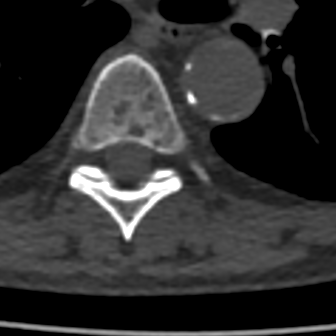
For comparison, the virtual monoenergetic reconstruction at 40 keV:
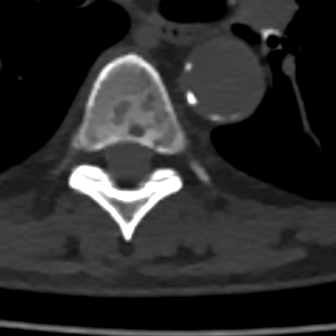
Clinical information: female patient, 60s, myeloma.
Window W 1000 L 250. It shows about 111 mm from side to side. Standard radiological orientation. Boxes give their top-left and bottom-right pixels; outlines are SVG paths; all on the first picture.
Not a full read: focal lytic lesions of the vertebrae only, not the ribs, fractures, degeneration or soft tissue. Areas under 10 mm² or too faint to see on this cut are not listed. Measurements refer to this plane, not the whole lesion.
First image: spine CT, axial close-up, conventional image; low-dose, no contrast.
The slice lies in the thoracic spine.
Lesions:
7 x 4 mm lytic lesion, at x1=114 y1=101 x2=127 y2=119. 5 x 3 mm lytic lesion, at x1=129 y1=126 x2=144 y2=136.
Total: two lytic lesions. Largest: 7 x 4 mm.